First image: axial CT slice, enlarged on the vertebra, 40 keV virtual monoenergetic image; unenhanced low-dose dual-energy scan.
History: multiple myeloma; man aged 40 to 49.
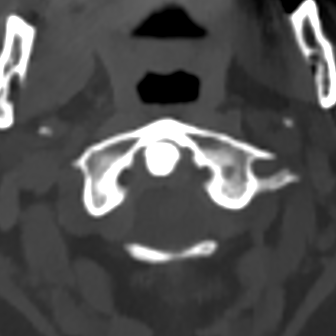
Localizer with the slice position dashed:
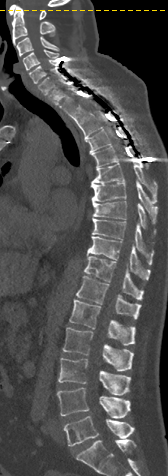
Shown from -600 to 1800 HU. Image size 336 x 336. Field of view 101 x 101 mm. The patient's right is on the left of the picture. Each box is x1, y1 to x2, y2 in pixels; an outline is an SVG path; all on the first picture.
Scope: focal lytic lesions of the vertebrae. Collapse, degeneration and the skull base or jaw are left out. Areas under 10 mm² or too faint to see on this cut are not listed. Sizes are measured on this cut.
Levels in the slice: C1 and C2.
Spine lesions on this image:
No lytic lesion is recorded on this cut.